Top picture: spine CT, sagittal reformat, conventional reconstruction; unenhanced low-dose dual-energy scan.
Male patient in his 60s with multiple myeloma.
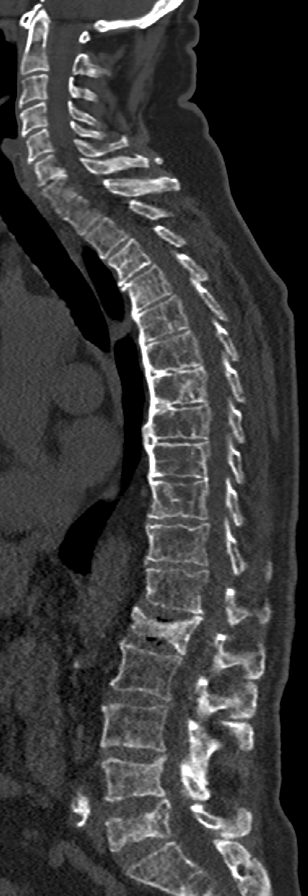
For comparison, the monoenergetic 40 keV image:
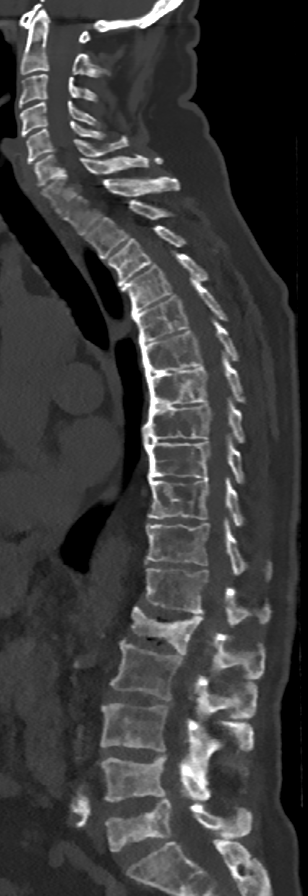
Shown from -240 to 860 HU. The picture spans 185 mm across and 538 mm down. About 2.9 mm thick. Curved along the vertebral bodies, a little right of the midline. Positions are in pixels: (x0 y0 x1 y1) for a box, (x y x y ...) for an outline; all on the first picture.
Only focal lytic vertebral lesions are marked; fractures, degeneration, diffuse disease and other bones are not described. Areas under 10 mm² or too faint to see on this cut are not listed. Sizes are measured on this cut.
Levels shown: C1 to L5.
Findings:
| Finding | Size | Location |
|---|---|---|
| focal osteolytic lesion | 1.1 x 0.5 cm | (30 39 42 52) |
| focal osteolytic lesion | 0.8 x 0.4 cm | (97 242 108 250) |
| focal osteolytic lesion | 0.7 x 0.4 cm | (114 257 123 266) |
| focal osteolytic lesion | 0.4 x 0.3 cm | (138 257 144 261) |
| focal osteolytic lesion | 1.2 x 0.7 cm, attenuation near 80 HU | (146 321 162 336) |
| focal osteolytic lesion | 1.1 x 0.5 cm, attenuation near 30 HU | (164 350 175 365) |
| focal osteolytic lesion | 1.5 x 1.3 cm, attenuation near 40 HU | (155 377 177 399) |
| focal osteolytic lesion | 2.4 x 1.4 cm, attenuation near 30 HU | (154 413 190 435) |
| focal osteolytic lesion | 2.4 x 1.7 cm, attenuation near 30 HU | outline (157 447 162 447 168 450 178 449 180 447 187 447 190 450 185 458 185 462 188 464 188 471 180 472 177 474 175 471 183 465 181 463 182 459 179 456 172 454 168 456 168 459 157 458 155 456 155 449) |
| focal osteolytic lesion | 1.2 x 0.7 cm, attenuation near 0 HU | seen as 2 separate areas, of which the first was measured, (175 487 192 500) and (157 487 169 507) |
| focal osteolytic lesion | 3.4 x 1.6 cm, attenuation near 20 HU | outline (124 706 127 706 135 711 140 709 141 712 142 710 154 712 159 715 159 720 136 720 133 715 126 714 118 721 122 730 120 735 108 737 108 729 111 726 111 722 117 721 121 717 121 708) |
| focal osteolytic lesion | 1.5 x 1.2 cm, attenuation near 80 HU | (110 763 132 784) |